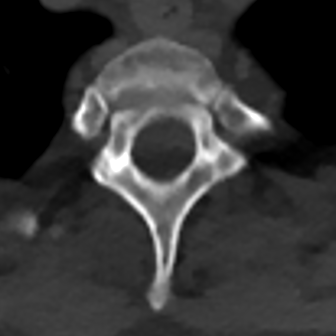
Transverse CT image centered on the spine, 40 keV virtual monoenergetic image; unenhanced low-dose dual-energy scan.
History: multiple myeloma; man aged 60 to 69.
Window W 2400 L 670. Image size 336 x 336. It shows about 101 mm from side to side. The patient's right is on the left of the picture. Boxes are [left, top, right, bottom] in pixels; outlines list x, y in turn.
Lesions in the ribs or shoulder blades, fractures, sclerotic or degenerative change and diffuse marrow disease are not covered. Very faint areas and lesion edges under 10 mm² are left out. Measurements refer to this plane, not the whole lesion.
Thoracic spine.
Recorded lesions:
No lytic lesion is recorded on this cut.